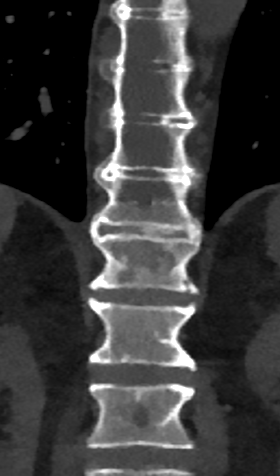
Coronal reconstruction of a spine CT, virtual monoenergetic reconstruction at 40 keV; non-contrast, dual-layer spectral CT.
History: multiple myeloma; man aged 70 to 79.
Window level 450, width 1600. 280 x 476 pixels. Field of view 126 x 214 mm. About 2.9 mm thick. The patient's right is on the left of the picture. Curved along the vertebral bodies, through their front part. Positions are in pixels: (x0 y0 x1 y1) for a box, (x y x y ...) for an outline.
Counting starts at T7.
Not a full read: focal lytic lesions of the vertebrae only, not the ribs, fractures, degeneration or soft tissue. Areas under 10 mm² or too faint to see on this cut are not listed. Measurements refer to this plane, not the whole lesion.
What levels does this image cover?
Vertebrae in view: T7 to L3.
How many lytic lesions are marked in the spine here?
Six osteolytic lesions.
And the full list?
- Osteolytic lesion, partly visible, at (130 0 162 8).
- Osteolytic lesion, 24 mm, outline (130 20 155 21 162 36 168 40 166 53 163 56 157 55 150 62 127 65 128 34 126 28).
- Osteolytic lesion, 26 mm, outline (129 69 151 71 168 77 166 88 172 102 167 111 134 113 124 108 121 84 123 76).
- Osteolytic lesion, 27 mm, outline (128 124 167 128 168 141 172 147 170 166 126 164 127 156 123 150 121 137 124 134 124 127).
- Osteolytic lesion, 25 mm, at (117 180 172 210).
- Osteolytic lesion, 11 mm, at (132 404 148 427).